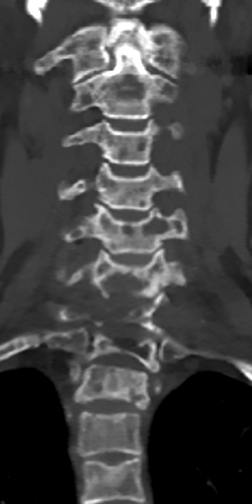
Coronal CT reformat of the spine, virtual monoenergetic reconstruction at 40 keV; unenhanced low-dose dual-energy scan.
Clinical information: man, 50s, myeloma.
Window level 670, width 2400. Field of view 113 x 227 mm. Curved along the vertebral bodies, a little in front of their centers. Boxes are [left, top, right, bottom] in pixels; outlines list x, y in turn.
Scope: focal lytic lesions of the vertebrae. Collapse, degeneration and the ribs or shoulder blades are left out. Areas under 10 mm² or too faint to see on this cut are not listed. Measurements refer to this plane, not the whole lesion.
The image shows C1 to T4.
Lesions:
| Label | Size on this cut | Position |
|---|---|---|
| focal lytic lesion | 6 x 4 mm | [81, 94, 93, 104] |
| focal lytic lesion | 16 x 11 mm | outline [125, 75, 132, 75, 143, 84, 145, 91, 142, 97, 123, 98, 111, 88, 114, 83, 123, 80] |
| focal lytic lesion | 4 x 3 mm | [137, 143, 145, 150] |
| focal lytic lesion | 7 x 4 mm | [101, 176, 114, 186] |
| focal lytic lesion | 6 x 4 mm | [122, 226, 133, 234] |
| focal lytic lesion | 10 x 8 mm | [142, 217, 162, 235] |
| focal lytic lesion | 6 x 3 mm | [98, 263, 108, 271] |
| focal lytic lesion | 28 x 22 mm | in 3 parts (size of the first), outline [115, 274, 128, 274, 147, 282, 146, 286, 131, 293, 136, 298, 151, 299, 152, 303, 149, 306, 142, 305, 139, 308, 141, 313, 137, 316, 135, 310, 131, 309, 122, 319, 140, 326, 134, 332, 127, 332, 120, 324, 105, 327, 113, 307, 107, 303, 109, 294, 103, 288, 103, 281], outline [118, 335, 129, 336, 136, 340, 136, 345, 138, 347, 147, 347, 147, 356, 142, 357, 133, 351, 122, 349, 117, 346, 113, 341, 112, 336] and [117, 356, 136, 362] |
| focal lytic lesion | 11 x 5 mm | [90, 368, 102, 391] |
| focal lytic lesion | 6 x 4 mm | [130, 391, 142, 401] |
| focal lytic lesion | 6 x 2 mm | [127, 429, 132, 440] |
| focal lytic lesion | 11 x 8 mm | [116, 473, 136, 494] |